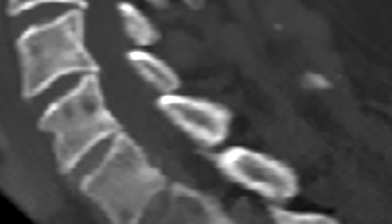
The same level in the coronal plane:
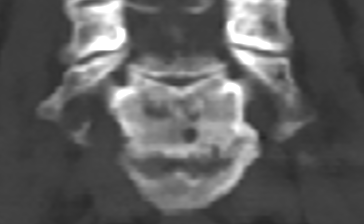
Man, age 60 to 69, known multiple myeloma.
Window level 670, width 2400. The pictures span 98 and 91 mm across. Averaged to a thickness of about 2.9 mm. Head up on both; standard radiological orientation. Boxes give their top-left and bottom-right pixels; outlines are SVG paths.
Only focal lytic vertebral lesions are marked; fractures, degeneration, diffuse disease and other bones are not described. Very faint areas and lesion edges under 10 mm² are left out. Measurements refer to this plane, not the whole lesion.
Two enlarged CT reformats of a vertebra, sagittal then coronal, monoenergetic 40 keV image; low-dose technique without contrast.
Region: cervical and thoracic spine.
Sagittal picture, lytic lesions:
Lytic lesion, partly shown, at x1=166 y1=197 x2=203 y2=223.
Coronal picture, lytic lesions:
7 x 3 mm lytic lesion, at x1=145 y1=103 x2=171 y2=116.